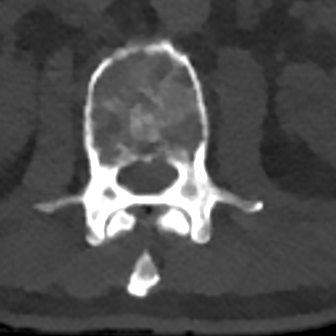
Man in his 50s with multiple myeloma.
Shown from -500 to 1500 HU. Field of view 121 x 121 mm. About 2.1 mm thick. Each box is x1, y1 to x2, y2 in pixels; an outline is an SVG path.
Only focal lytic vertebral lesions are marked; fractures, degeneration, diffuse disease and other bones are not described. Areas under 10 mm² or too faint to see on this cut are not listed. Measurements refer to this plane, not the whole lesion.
Spine CT, axial close-up, monoenergetic 40 keV image; low-dose, no contrast.
Region: lumbar spine.
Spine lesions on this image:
Focal osteolytic lesion, 23 x 16 mm, seen as 5 separate areas, of which the first was measured, outline M121 61L127 65V77L135 90L147 95L153 101L152 110H145L142 102L133 105L124 102L110 89L102 92L97 101L94 96L97 82L109 67Z, x1=91 y1=106 x2=122 y2=160, x1=162 y1=114 x2=201 y2=160, x1=152 y1=56 x2=172 y2=82 and x1=176 y1=69 x2=190 y2=86.
Focal osteolytic lesion, 12 x 5 mm, at x1=126 y1=140 x2=160 y2=154.